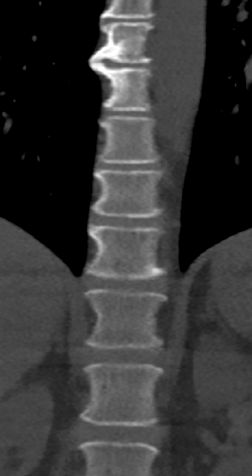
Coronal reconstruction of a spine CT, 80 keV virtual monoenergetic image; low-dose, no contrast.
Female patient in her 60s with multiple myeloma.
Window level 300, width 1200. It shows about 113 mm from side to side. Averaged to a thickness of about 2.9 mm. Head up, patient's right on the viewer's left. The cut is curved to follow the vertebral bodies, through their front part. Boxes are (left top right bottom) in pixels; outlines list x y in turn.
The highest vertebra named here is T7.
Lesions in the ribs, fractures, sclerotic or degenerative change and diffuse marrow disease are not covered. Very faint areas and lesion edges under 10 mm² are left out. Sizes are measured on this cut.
Vertebrae in view: T7 to L3.
Levels:
T7: (102 0 153 18)
T8: (91 22 151 63)
T9: (91 63 149 110)
T10: (100 117 157 162)
T11: (94 169 160 217)
T12: (85 225 162 278)
L1: (87 290 164 348)
L2: (81 364 162 425)
L3: (80 441 158 475)
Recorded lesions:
No focal lytic lesion is marked on this image.